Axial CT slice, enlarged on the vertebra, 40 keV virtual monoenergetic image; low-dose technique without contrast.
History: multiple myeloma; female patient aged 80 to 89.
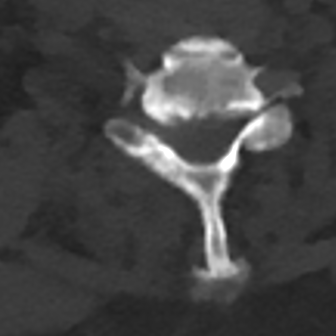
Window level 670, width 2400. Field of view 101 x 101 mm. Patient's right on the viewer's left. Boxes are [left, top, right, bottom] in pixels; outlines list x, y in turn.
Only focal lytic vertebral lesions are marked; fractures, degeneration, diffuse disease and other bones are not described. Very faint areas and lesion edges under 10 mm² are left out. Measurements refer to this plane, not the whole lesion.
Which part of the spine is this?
Cervical spine.
Levels in the slice: C5, C6 and C7.
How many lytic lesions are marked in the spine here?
No lytic lesion is recorded on this cut.